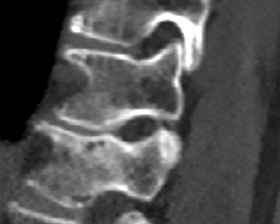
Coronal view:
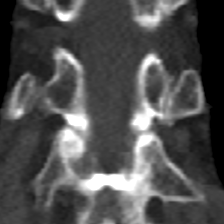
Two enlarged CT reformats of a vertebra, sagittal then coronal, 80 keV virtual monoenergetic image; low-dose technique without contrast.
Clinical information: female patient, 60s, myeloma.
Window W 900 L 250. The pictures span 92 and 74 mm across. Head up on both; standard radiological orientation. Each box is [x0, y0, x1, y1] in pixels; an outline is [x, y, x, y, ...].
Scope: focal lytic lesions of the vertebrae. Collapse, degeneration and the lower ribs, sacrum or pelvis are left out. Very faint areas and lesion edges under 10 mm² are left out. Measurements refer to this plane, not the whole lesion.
Thoracic and lumbar spine.
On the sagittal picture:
- Focal osteolytic lesion, partly visible, at [129, 0, 189, 10].
- Focal osteolytic lesion, 16 x 10 mm, at [126, 79, 174, 110].
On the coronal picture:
- Focal osteolytic lesion, 8 x 6 mm, at [50, 87, 70, 105].
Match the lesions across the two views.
The lesion at [126, 79, 174, 110] (sagittal) is the one at [50, 87, 70, 105] (coronal): 16 mm front to back, 7 mm side to side, 10 mm tall.